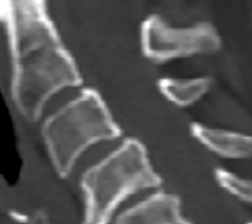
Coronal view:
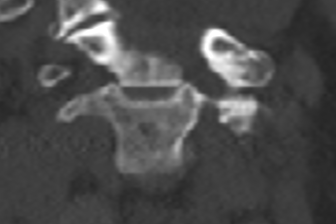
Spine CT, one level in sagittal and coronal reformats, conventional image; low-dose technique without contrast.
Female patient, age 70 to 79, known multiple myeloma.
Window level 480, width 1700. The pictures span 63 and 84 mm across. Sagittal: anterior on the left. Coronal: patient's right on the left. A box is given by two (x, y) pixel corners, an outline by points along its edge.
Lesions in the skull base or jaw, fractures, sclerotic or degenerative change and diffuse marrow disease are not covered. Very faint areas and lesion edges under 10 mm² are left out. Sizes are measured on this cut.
Region: cervical spine.
The pictures are centered on C3. Neighbors in view: C1, C2, C4 and C5.
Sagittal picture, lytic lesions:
[{"label": "lytic lesion", "size": "6 by 4 mm", "location": "(23, 84)-(44, 106)"}]
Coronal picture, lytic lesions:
No lytic lesion was outlined on this cut.